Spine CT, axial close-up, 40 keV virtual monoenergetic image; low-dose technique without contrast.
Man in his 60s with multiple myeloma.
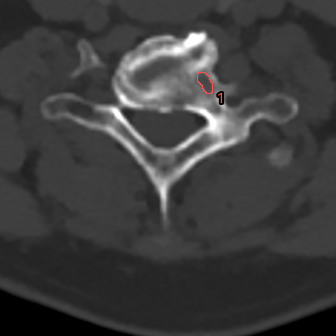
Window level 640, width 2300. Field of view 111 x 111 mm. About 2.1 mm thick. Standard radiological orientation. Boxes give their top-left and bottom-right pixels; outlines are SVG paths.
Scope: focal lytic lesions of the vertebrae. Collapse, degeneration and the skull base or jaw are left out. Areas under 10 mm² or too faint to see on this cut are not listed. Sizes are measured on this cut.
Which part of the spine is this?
Cervical spine.
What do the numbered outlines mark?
1. 7 by 4 mm focal osteolytic lesion, at x1=198 y1=73 x2=211 y2=92.